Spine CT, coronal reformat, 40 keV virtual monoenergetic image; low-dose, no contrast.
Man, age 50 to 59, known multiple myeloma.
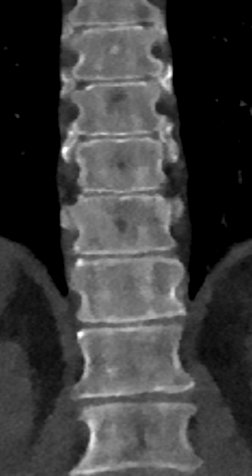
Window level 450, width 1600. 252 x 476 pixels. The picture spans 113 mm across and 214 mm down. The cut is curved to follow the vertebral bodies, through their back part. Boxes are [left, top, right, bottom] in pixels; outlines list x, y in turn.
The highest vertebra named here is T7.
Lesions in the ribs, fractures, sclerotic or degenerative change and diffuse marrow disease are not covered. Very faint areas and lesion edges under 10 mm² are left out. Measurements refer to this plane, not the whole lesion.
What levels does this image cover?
The image shows T7 to L2.
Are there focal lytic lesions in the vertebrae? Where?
- 8 mm focal lytic lesion, at [109, 87, 126, 102].